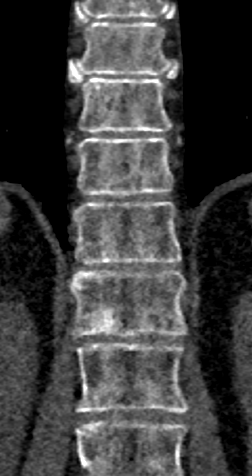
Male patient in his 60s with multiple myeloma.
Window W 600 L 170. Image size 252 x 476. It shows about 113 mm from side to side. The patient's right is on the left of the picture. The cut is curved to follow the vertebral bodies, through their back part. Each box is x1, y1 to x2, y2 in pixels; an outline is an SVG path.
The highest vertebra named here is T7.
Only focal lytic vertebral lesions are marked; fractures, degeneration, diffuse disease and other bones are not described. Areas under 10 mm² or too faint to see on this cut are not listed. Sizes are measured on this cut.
Coronal CT reformat of the spine, conventional image; non-contrast, dual-layer spectral CT.
Vertebrae in view: T7 to L2.
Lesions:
0.8 x 0.6 cm lytic lesion, at x1=87 y1=147 x2=99 y2=162. Lytic lesion, 0.8 x 0.5 cm, at x1=153 y1=206 x2=165 y2=222. Lytic lesion, 1.2 x 0.8 cm, at x1=83 y1=361 x2=102 y2=386. Lytic lesion, 0.4 x 0.4 cm, at x1=125 y1=362 x2=133 y2=370.
In all, four lytic lesions on this image. The largest measures 1.2 x 0.8 cm.